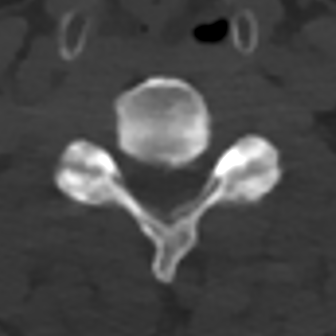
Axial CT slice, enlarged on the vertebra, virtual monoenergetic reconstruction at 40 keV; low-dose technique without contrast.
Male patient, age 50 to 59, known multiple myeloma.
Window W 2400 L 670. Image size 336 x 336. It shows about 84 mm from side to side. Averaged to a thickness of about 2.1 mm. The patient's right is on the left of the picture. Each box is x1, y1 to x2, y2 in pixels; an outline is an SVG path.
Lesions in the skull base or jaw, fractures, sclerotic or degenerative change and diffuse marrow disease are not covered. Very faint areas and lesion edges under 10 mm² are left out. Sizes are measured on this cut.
The slice lies in the cervical spine.
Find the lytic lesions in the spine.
No focal lytic lesion is marked on this image.